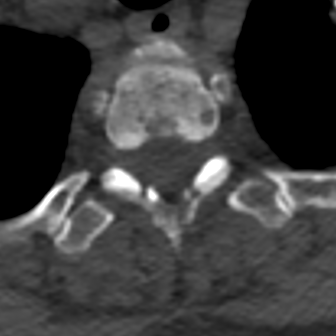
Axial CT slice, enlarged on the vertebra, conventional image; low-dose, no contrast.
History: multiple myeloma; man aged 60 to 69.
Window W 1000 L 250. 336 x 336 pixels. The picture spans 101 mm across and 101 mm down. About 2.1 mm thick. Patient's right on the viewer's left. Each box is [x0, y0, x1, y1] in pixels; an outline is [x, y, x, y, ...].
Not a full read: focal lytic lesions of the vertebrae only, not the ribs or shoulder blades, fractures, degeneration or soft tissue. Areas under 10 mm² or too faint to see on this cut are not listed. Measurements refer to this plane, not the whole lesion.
Thoracic spine.
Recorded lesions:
| Finding | Size | Location |
|---|---|---|
| focal lytic lesion | 9 x 5 mm | [145, 115, 173, 132] |
| focal lytic lesion | 5 x 4 mm | [201, 110, 213, 122] |